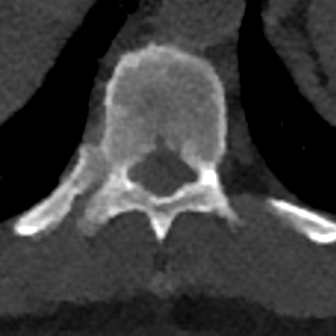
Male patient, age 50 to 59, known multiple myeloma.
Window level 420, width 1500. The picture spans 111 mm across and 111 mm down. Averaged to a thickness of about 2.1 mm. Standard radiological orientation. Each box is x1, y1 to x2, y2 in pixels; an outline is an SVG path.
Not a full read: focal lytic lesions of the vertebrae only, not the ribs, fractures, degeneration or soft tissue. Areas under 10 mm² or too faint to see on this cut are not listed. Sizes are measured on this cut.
Axial CT of the spine, zoomed in, virtual monoenergetic reconstruction at 40 keV; low-dose technique without contrast.
The slice lies in the thoracic spine.
Level: T11.
The vertebra's cross-section is at x1=79 y1=43 x2=235 y2=239.
Findings:
No focal lytic lesion is marked on this image.